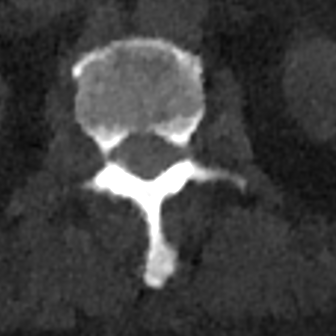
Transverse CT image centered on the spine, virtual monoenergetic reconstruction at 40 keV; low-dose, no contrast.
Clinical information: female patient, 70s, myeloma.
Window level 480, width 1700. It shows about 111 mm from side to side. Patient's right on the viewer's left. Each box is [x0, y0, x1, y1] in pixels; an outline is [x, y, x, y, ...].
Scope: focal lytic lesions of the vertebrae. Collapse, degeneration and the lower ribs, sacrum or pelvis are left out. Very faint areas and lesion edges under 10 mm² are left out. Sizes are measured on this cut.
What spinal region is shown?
Region: lumbar spine.
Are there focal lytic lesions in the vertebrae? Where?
No lytic lesion was outlined on this cut.